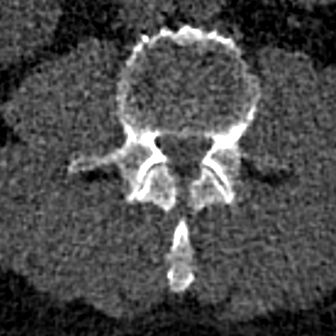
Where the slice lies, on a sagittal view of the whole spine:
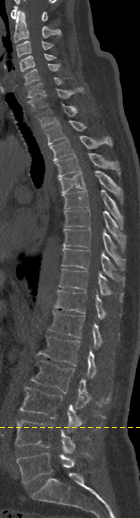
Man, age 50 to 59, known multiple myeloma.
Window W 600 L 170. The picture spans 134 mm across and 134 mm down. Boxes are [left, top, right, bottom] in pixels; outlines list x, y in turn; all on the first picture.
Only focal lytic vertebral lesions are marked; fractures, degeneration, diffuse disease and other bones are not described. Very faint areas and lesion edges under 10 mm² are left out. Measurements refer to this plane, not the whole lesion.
First image: transverse CT image centered on the spine, conventional image; low-dose, no contrast.
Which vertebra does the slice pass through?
Levels in the slice: L3 and L4.
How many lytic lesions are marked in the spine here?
One osteolytic lesion.
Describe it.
- Osteolytic lesion, 6 by 3 mm, at [202, 51, 215, 64].